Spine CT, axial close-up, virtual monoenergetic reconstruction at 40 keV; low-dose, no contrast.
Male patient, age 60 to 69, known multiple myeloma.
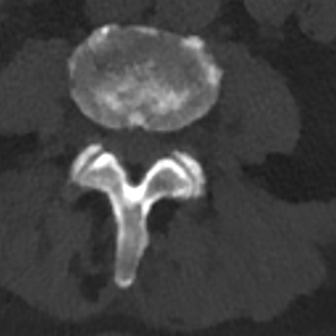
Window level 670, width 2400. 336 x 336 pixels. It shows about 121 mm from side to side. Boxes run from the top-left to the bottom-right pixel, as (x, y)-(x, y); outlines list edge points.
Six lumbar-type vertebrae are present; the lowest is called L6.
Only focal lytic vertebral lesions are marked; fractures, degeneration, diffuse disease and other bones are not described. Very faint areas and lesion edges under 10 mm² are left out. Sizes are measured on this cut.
Lumbar spine.
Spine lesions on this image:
No lytic lesion is recorded on this cut.